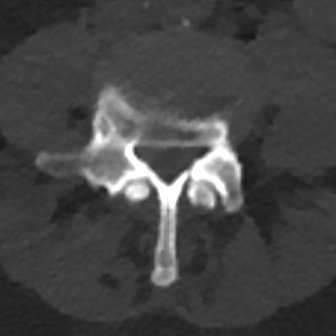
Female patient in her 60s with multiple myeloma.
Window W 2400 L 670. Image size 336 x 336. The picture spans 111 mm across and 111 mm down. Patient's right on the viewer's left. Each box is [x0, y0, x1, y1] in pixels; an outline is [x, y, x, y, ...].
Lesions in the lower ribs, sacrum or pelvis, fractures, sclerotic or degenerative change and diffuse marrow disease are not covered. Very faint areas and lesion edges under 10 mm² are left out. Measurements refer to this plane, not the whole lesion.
Axial CT slice, enlarged on the vertebra, virtual monoenergetic reconstruction at 40 keV; low-dose, no contrast.
Region: lumbar spine.
The vertebra's cross-section is at [36, 90, 243, 285].
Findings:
No lytic lesion is recorded on this cut.